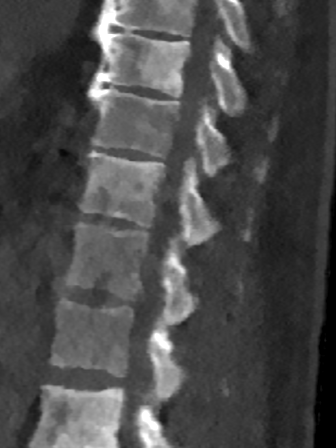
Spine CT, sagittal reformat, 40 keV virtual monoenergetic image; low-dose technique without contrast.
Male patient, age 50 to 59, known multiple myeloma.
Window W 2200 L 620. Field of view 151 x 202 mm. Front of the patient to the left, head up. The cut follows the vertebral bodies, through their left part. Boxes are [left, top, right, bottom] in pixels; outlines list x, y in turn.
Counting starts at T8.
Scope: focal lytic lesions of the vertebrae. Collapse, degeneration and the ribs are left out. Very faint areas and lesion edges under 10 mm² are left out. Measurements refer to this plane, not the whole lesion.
Levels shown: T8 to L2.
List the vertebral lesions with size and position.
8 x 6 mm osteolytic lesion, at [128, 43, 140, 58]. 4 x 3 mm osteolytic lesion, at [135, 183, 143, 190]. Osteolytic lesion, 9 x 5 mm, at [94, 273, 111, 287]. 10 x 7 mm osteolytic lesion, in 2 parts (size of the first), [51, 403, 67, 424] and [47, 427, 54, 443].
Total: four osteolytic lesions.